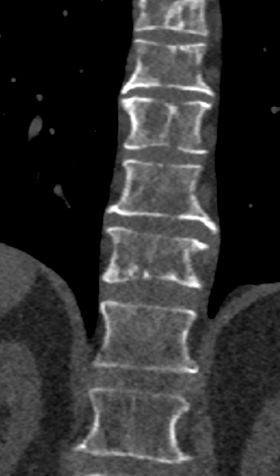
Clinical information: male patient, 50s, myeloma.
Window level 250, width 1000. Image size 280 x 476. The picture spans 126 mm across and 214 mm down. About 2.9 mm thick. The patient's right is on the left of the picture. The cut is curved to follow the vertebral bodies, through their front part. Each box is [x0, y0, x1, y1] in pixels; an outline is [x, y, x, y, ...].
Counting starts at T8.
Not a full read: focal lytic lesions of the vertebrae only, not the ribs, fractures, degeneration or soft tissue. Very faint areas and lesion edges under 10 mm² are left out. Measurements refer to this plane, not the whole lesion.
Coronal CT reformat of the spine, standard (polyenergetic) image; non-contrast, dual-layer spectral CT.
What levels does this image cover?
Levels shown: T8 to L2.
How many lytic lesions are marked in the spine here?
Seven lytic lesions.
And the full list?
Lytic lesion, partly visible, seen as 2 separate areas, [146, 0, 173, 24] and [180, 6, 190, 21]; attenuation near 90 HU.
Lytic lesion, 13 x 9 mm, seen as 3 separate areas, of which the first was measured, [142, 46, 166, 65], [187, 65, 197, 74] and [177, 53, 186, 60]; attenuation near 80 HU.
Lytic lesion, 16 x 10 mm, seen as 3 separate areas, of which the first was measured, [144, 104, 167, 138], [168, 119, 181, 148] and [178, 104, 188, 112]; attenuation near 60 HU.
Lytic lesion, 5 x 3 mm, at [131, 181, 138, 191].
Lytic lesion, 15 x 10 mm, seen as 2 separate areas, of which the first was measured, [157, 193, 186, 214] and [142, 184, 156, 204]; attenuation near 50 HU.
Lytic lesion, 24 x 18 mm, seen as 2 separate areas, of which the first was measured, outline [161, 238, 171, 239, 178, 243, 177, 246, 165, 246, 160, 252, 165, 255, 175, 255, 180, 251, 180, 262, 184, 267, 184, 274, 181, 276, 174, 270, 170, 270, 153, 277, 145, 269, 142, 274, 135, 275, 140, 270, 136, 263, 137, 258, 143, 255, 151, 262, 155, 256, 157, 242] and [133, 236, 152, 252]; attenuation near 70 HU.
Lytic lesion, 17 x 10 mm, seen as 2 separate areas, of which the first was measured, [101, 414, 123, 447] and [112, 404, 121, 412]; attenuation near 0 HU.